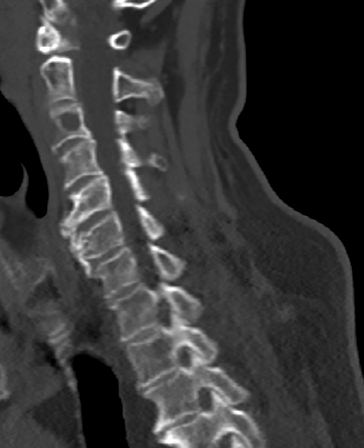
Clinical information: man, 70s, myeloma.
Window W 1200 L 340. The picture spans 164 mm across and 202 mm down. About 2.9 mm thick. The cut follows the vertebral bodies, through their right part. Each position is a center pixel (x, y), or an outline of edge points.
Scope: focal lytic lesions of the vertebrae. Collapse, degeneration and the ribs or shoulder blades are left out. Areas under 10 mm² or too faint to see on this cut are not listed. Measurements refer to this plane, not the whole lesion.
Sagittal reconstruction of a spine CT, virtual monoenergetic reconstruction at 80 keV; non-contrast, dual-layer spectral CT.
Levels shown: C1 to T4.
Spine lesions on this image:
Osteolytic lesion, 9 x 8 mm, at center (69, 121). 4 x 3 mm osteolytic lesion, at center (111, 265). 14 x 8 mm osteolytic lesion, outline (157, 339) (163, 340) (169, 347) (162, 357) (164, 360) (169, 360) (169, 365) (167, 367) (163, 365) (164, 363) (161, 358) (155, 356) (155, 352) (151, 346).
In all, three osteolytic lesions on this image. The largest measures 14 x 8 mm.